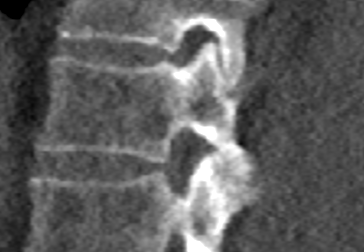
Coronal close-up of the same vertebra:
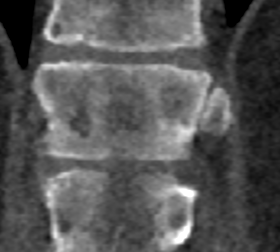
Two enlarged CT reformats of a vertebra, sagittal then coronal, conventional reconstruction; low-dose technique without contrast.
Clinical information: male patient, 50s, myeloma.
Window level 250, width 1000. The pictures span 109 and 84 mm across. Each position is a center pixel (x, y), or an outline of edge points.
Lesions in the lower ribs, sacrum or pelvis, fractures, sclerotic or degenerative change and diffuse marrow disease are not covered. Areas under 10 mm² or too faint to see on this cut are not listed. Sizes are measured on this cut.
Region: thoracic and lumbar spine.
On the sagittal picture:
- Focal osteolytic lesion, 5 mm, at center (121, 87).
- Focal osteolytic lesion, 10 mm, outline (155, 106) (166, 118) (166, 131) (162, 138) (149, 138) (139, 126) (145, 114) (151, 112).
- Focal osteolytic lesion, 12 mm, outline (62, 187) (78, 194) (83, 200) (84, 208) (74, 220) (54, 227) (53, 199).
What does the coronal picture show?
Focal osteolytic lesion, 10 mm, outline (80, 102) (85, 105) (88, 115) (86, 136) (70, 128) (70, 120) (76, 114).
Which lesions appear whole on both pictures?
Sagittal center (152, 122) matches coronal center (79, 119); AP 8 mm, transverse 6 mm, craniocaudal 10 mm.